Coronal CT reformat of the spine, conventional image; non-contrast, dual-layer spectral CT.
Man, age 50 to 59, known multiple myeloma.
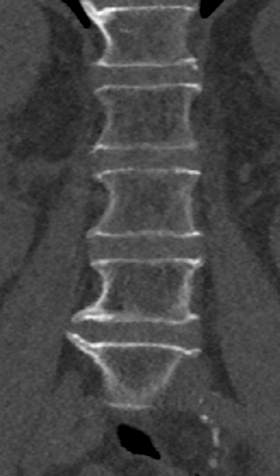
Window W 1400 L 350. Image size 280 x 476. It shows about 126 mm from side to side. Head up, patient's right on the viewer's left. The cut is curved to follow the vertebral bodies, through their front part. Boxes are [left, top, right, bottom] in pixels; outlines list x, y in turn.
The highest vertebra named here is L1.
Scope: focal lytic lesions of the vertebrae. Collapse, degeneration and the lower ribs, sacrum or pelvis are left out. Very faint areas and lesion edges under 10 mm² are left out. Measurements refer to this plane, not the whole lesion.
Vertebrae in view: L1 to L5.
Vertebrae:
L1: [82, 0, 196, 66]
L2: [93, 83, 201, 150]
L3: [89, 168, 200, 237]
L4: [71, 259, 203, 323]
L5: [67, 333, 199, 409]
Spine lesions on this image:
| Label | Size on this cut | Position |
|---|---|---|
| focal osteolytic lesion | 18 x 12 mm | in 2 parts (size of the first), outline [121, 13, 126, 13, 131, 17, 133, 26, 122, 23, 118, 29, 121, 32, 129, 34, 138, 41, 127, 52, 121, 51, 117, 46, 117, 41, 108, 31, 108, 26, 117, 15] and [142, 24, 151, 38] |
| focal osteolytic lesion | 13 x 8 mm | [104, 283, 122, 309] |
| focal osteolytic lesion | 16 x 12 mm | outline [166, 266, 181, 270, 181, 284, 175, 295, 176, 300, 169, 298, 169, 291, 166, 288, 164, 289, 164, 296, 159, 292, 165, 282, 165, 279, 162, 276, 158, 276, 156, 280, 154, 279, 154, 274, 159, 269, 161, 269, 162, 274, 167, 270, 165, 268] |
| focal osteolytic lesion | 15 x 11 mm | outline [122, 353, 129, 354, 124, 358, 126, 362, 134, 359, 136, 356, 141, 358, 139, 360, 143, 363, 144, 369, 139, 372, 140, 375, 130, 378, 121, 374, 119, 368, 123, 365, 114, 358, 119, 357] |